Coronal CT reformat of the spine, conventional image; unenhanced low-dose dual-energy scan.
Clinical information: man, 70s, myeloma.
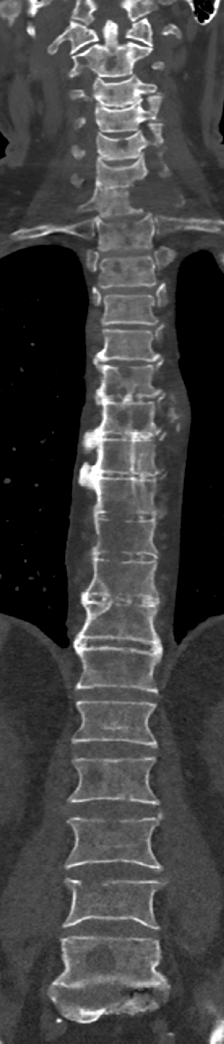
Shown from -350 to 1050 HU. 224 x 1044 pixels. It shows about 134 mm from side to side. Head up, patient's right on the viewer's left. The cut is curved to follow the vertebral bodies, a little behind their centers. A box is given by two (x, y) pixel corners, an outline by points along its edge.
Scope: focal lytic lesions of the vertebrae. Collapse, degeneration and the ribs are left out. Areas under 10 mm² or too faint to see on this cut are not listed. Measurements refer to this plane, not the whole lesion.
The image shows C1 to L5.
Spine lesions on this image:
Focal osteolytic lesion, 7 mm, at (78, 57)-(88, 63).
Focal osteolytic lesion, 10 mm, at (106, 56)-(116, 70).
Focal osteolytic lesion, 5 mm, at (109, 90)-(113, 97).
Focal osteolytic lesion, 7 mm, at (117, 140)-(127, 148).
Focal osteolytic lesion, 6 mm, at (124, 171)-(132, 178).
Focal osteolytic lesion, 20 mm, at (129, 177)-(152, 208).
Focal osteolytic lesion, 4 mm, at (125, 238)-(131, 243).
Focal osteolytic lesion, 7 mm, at (114, 262)-(120, 272).
Focal osteolytic lesion, 4 mm, at (138, 261)-(144, 267).
Focal osteolytic lesion, 12 mm, seen as 2 separate areas, of which the first was measured, (107, 384)-(126, 395) and (119, 366)-(131, 377).
Focal osteolytic lesion, 14 mm, seen as 2 separate areas, of which the first was measured, (132, 408)-(148, 429) and (117, 411)-(127, 425).
Focal osteolytic lesion, 12 mm, at (106, 449)-(122, 466).
Focal osteolytic lesion, 14 mm, seen as 2 separate areas, of which the first was measured, (104, 501)-(127, 513) and (116, 481)-(123, 491).
Focal osteolytic lesion, 5 mm, at (145, 483)-(151, 490).
Focal osteolytic lesion, 27 mm, outline (111, 520) (123, 520) (130, 526) (135, 524) (142, 528) (142, 536) (140, 534) (133, 534) (130, 538) (127, 538) (127, 541) (132, 541) (132, 547) (121, 552) (104, 549) (102, 547) (101, 526) (103, 523).
Focal osteolytic lesion, 19 mm, at (100, 562)-(126, 592).
Focal osteolytic lesion, 9 mm, at (101, 612)-(116, 619).
Focal osteolytic lesion, 12 mm, at (90, 652)-(108, 668).
Focal osteolytic lesion, 12 mm, at (83, 769)-(101, 784).
Focal osteolytic lesion, 22 mm, outline (99, 945) (105, 945) (111, 951) (114, 959) (114, 968) (107, 972) (101, 972) (99, 970) (86, 972) (78, 964) (88, 951).